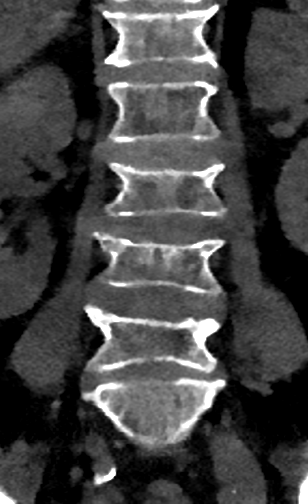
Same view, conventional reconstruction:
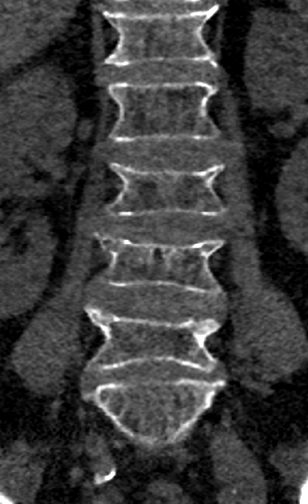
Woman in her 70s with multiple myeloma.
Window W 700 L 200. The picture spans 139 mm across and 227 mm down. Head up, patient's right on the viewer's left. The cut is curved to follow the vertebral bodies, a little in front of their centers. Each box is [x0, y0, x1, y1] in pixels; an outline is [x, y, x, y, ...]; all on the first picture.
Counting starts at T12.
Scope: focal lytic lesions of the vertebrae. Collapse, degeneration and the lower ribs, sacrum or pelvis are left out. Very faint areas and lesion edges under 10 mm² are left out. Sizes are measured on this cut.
First image: spine CT, coronal reformat, monoenergetic 40 keV image; low-dose, no contrast.
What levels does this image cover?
Vertebrae in view: T12 to L5.
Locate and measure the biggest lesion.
Lytic lesion, 12 mm, at [170, 329, 190, 353].
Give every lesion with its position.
- Lytic lesion, 4 mm, at [146, 32, 155, 38].
- Lytic lesion, 7 mm, at [135, 114, 144, 128].
- Lytic lesion, 8 mm, at [178, 200, 194, 208].
- Lytic lesion, 9 mm, seen as 2 separate areas, of which the first was measured, [185, 251, 201, 266] and [191, 269, 198, 283].
- Lytic lesion, 12 mm, at [170, 329, 190, 353].